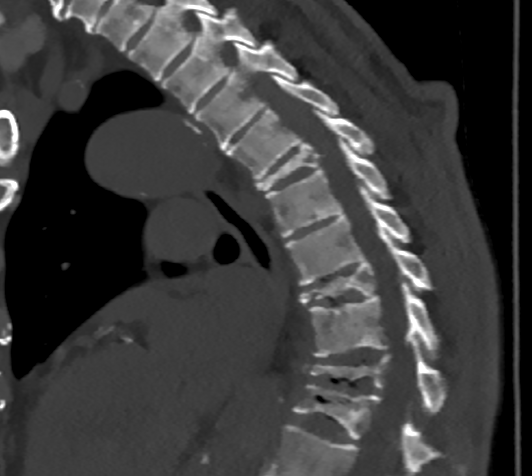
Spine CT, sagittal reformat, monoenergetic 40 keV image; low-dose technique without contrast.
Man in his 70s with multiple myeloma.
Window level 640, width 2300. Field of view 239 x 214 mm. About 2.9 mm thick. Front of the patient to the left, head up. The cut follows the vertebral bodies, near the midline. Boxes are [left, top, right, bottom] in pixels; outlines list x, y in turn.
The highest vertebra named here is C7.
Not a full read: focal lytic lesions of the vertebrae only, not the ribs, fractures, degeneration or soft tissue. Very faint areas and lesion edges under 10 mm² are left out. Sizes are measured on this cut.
Vertebrae in view: C7 to L1.
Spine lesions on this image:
| Label | Size on this cut | Position |
|---|---|---|
| lytic lesion | 7 by 3 mm | [244, 157, 258, 165] |